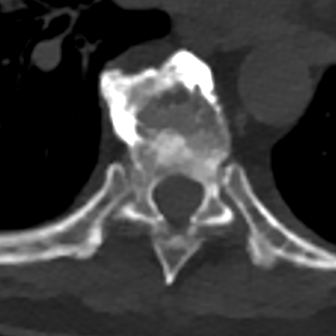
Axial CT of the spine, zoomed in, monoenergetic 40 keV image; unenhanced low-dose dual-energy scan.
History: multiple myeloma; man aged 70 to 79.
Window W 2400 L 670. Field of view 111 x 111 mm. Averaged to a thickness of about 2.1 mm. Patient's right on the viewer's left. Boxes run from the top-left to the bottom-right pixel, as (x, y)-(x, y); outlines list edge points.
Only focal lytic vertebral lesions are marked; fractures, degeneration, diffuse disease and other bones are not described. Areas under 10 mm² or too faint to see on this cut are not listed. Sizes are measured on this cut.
Thoracic spine.
Levels in the slice: T7 and T8.
The vertebra's cross-section is at (93, 52)-(265, 261).
Spine lesions on this image:
Osteolytic lesion, 12 x 5 mm, at (155, 90)-(189, 107).
Summary: one osteolytic lesion.